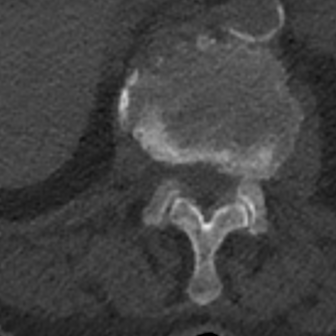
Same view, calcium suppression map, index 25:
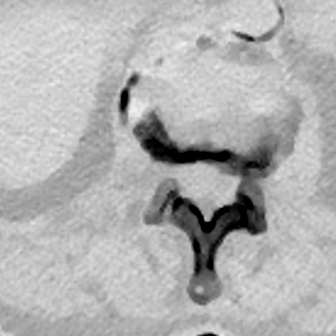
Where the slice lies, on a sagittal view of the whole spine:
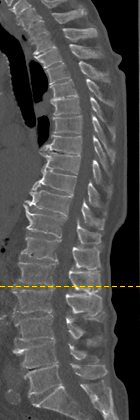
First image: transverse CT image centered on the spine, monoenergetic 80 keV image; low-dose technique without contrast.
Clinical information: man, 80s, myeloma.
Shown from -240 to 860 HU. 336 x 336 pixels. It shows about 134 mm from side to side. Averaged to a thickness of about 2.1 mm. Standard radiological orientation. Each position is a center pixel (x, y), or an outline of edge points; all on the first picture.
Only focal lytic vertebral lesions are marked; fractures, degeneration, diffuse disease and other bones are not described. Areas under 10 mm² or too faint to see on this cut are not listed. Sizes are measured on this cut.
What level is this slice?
The slice cuts parts of L1 and L2.
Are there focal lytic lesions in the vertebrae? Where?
No focal lytic lesion is marked on this image.